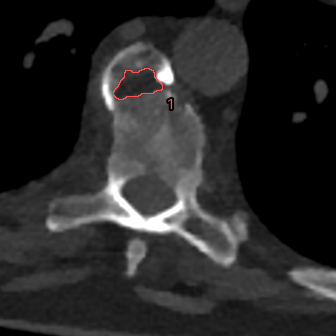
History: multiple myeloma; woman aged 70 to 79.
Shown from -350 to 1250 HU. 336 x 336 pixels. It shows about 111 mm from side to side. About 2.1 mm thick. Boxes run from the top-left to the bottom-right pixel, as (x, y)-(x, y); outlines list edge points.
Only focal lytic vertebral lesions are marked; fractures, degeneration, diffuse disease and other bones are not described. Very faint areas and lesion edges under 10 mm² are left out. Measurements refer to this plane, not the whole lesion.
Axial CT of the spine, zoomed in, 40 keV virtual monoenergetic image; non-contrast, dual-layer spectral CT.
The slice lies in the thoracic spine.
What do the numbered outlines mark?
1. Focal osteolytic lesion, 16 x 9 mm, at (114, 69)-(161, 98).